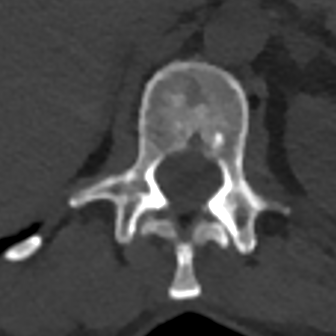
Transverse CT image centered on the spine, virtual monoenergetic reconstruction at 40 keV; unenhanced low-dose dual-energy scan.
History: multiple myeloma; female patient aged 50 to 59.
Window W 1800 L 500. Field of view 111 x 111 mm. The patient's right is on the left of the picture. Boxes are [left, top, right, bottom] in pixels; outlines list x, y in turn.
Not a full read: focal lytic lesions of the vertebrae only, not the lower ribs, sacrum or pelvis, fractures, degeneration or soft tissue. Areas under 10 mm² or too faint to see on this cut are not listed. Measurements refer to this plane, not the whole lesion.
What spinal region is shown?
The slice lies in the thoracic and lumbar spine.
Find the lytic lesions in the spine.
- 0.9 x 0.4 cm focal osteolytic lesion, at [189, 78, 200, 105].